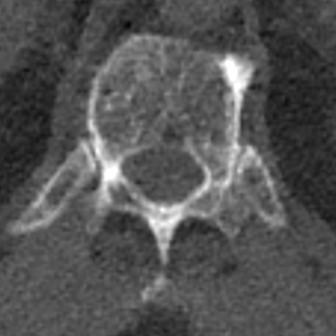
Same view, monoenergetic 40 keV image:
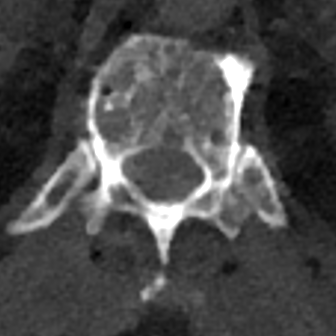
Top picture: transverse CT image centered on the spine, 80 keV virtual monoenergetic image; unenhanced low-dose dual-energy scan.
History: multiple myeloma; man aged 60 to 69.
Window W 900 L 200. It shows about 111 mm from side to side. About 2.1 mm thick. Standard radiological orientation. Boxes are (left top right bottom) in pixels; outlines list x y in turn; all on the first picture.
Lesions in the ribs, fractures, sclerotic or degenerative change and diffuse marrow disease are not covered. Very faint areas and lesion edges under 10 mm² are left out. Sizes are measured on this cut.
The slice lies in the thoracic spine.
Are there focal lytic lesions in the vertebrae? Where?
Focal osteolytic lesion, 15 x 12 mm, outline (99 102 105 110 114 110 118 107 129 110 130 134 128 136 123 134 119 142 109 142 99 132 95 121 95 107). Focal osteolytic lesion, 4 x 3 mm, at (166 69 177 77).
Summary: two focal osteolytic lesions. The largest measures 15 x 12 mm.